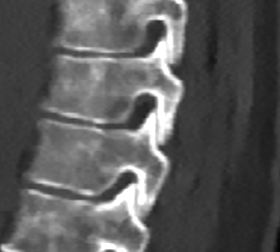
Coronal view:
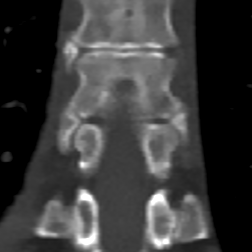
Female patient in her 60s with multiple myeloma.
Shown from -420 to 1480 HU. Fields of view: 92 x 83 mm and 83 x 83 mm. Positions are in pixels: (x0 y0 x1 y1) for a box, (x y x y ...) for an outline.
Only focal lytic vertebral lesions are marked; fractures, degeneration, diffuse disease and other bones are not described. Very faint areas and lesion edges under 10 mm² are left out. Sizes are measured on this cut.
Spine CT, one level in sagittal and coronal reformats, 40 keV virtual monoenergetic image; low-dose, no contrast.
Region: thoracic spine.
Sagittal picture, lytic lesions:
Focal osteolytic lesion, 5 x 3 mm, at (123 26 133 38). 8 x 4 mm focal osteolytic lesion, at (106 97 127 117).
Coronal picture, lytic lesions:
Focal osteolytic lesion, 6 x 5 mm, at (155 96 171 112).
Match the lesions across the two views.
The lesion at (106 97 127 117) (sagittal) is the one at (155 96 171 112) (coronal): 7 mm front to back, 5 mm side to side, 7 mm tall.